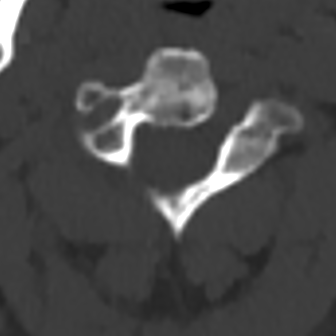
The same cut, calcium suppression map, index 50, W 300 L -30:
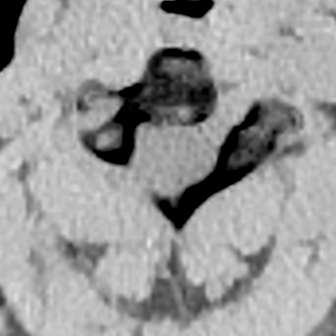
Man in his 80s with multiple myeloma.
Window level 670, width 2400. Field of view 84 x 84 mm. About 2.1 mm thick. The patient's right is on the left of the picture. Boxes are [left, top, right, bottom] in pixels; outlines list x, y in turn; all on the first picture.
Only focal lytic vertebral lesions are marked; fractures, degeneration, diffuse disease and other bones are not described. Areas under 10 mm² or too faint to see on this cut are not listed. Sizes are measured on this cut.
Top picture: transverse CT image centered on the spine, 40 keV virtual monoenergetic image; non-contrast, dual-layer spectral CT.
Level: C2.
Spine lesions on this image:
No focal lytic lesion is marked on this image.